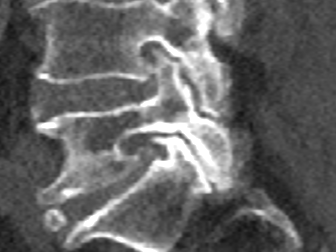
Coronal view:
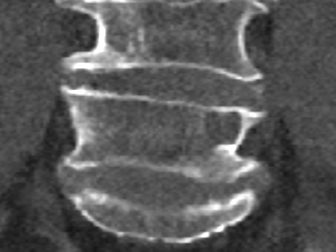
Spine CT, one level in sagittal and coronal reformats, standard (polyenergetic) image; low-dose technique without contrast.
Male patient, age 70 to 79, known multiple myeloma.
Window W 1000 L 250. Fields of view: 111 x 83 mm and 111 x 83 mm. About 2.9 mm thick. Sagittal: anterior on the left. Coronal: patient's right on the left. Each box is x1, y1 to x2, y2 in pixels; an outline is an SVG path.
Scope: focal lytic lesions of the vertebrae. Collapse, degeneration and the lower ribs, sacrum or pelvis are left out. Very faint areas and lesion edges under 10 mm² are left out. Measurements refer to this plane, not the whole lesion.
Region: lumbar spine.
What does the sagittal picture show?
- 20 mm osteolytic lesion, outline M126 112H136L139 116L136 125L123 129L110 142L111 146L108 149L91 150L87 140L93 133L96 120L103 117H118Z.
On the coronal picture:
- 14 mm osteolytic lesion, at x1=206 y1=112 x2=240 y2=145.
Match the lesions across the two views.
The lesion at x1=87 y1=112 x2=139 y2=151 (sagittal) is the one at x1=206 y1=112 x2=240 y2=145 (coronal): 17 mm front to back, 11 mm side to side, 13 mm tall.